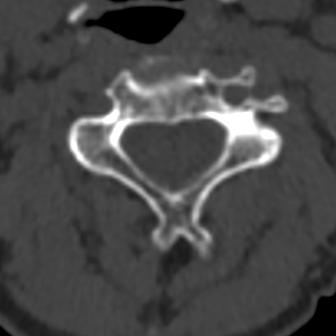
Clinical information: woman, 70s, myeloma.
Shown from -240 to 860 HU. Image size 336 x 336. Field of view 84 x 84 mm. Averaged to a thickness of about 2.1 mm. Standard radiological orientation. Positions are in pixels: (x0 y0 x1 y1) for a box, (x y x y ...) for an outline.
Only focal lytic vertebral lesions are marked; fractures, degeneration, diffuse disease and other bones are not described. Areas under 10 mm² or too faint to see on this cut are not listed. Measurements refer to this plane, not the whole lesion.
Axial CT of the spine, zoomed in, conventional reconstruction; low-dose technique without contrast.
Cervical spine.
The vertebra's cross-section is at (67 66 287 253).
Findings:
No lytic lesion is recorded on this cut.